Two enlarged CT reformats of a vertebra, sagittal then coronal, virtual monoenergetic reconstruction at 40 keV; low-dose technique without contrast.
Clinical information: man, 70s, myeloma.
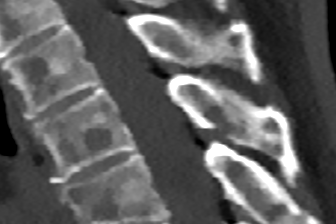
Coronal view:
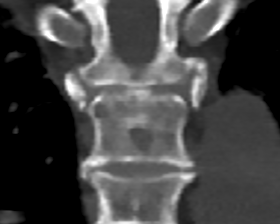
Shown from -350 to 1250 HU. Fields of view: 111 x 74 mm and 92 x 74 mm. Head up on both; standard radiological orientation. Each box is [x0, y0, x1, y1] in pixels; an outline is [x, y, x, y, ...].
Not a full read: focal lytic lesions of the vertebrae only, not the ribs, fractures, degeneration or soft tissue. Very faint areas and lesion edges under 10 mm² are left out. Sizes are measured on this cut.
Region: thoracic spine.
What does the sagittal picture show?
6 mm focal osteolytic lesion, at [6, 22, 18, 38]. 9 mm focal osteolytic lesion, outline [38, 57, 46, 62, 46, 73, 43, 81, 35, 84, 29, 78, 26, 65]. Focal osteolytic lesion, 9 mm, outline [63, 139, 73, 145, 79, 159, 77, 162, 69, 162, 65, 159, 59, 148, 59, 142]. 10 mm focal osteolytic lesion, outline [90, 128, 103, 128, 111, 131, 111, 143, 95, 151, 87, 148, 85, 134]. 5 mm focal osteolytic lesion, at [68, 189, 81, 202]. 8 mm focal osteolytic lesion, at [94, 201, 117, 218].
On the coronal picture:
Focal osteolytic lesion, 9 mm, outline [137, 127, 148, 130, 153, 135, 146, 151, 139, 149, 130, 137, 129, 129]. Focal osteolytic lesion, 5 mm, at [113, 203, 127, 216].
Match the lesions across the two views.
The lesion at [85, 128, 111, 151] (sagittal) is the one at [129, 127, 153, 151] (coronal): 9 mm front to back, 8 mm side to side, 8 mm tall.
Sagittal [94, 201, 117, 218] matches coronal [113, 203, 127, 216]; AP 8 mm, transverse 5 mm, craniocaudal 6 mm.